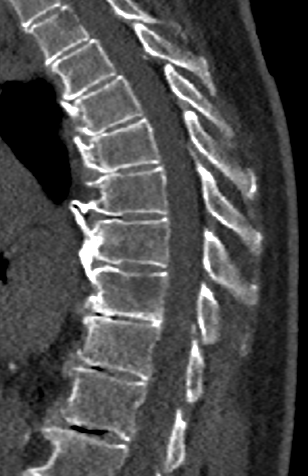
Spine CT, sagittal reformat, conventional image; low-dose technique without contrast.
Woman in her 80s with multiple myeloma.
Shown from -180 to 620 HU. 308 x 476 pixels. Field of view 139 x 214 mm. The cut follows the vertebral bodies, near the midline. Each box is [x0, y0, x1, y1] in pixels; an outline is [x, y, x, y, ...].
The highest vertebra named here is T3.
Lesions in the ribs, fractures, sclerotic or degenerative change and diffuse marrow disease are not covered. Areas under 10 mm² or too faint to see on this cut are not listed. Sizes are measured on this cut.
The image shows T3 to L1.
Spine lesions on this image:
10 x 7 mm lytic lesion, at [59, 12, 76, 30]. Lytic lesion, 7 x 4 mm, at [105, 273, 120, 282]. Lytic lesion, 15 x 12 mm, at [129, 277, 159, 304].
Summary: three lytic lesions. The largest measures 15 x 12 mm.